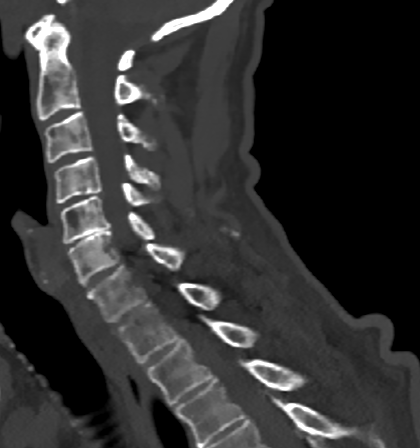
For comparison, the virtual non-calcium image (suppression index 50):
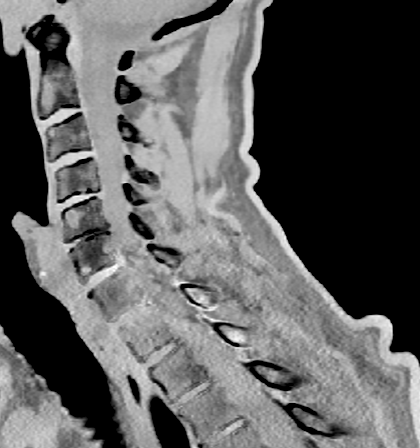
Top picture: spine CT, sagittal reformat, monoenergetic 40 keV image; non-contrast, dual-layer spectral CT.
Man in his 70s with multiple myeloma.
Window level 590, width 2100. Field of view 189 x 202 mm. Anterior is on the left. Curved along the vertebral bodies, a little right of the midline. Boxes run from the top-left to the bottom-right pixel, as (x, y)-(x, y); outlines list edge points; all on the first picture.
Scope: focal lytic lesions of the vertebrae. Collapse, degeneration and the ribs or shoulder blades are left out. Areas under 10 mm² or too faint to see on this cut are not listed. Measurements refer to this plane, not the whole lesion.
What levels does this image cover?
Levels shown: C1 to T4.
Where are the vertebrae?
C1: (24, 15)-(134, 70)
C2: (35, 22)-(138, 119)
C3: (44, 112)-(153, 161)
C4: (55, 155)-(160, 202)
C5: (61, 182)-(146, 243)
C6: (68, 212)-(153, 284)
C7: (88, 244)-(184, 322)
T1: (117, 282)-(218, 362)
T2: (148, 320)-(255, 404)
T3: (176, 359)-(300, 447)
T4: (207, 403)-(384, 447)
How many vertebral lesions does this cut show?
Six osteolytic lesions.
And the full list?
- Osteolytic lesion, 12 x 4 mm, at (42, 76)-(51, 102).
- Osteolytic lesion, 10 x 5 mm, at (66, 209)-(78, 230).
- Osteolytic lesion, 4 x 3 mm, at (83, 265)-(90, 274).
- Osteolytic lesion, 8 x 4 mm, at (102, 242)-(114, 258).
- Osteolytic lesion, 5 x 4 mm, at (129, 277)-(138, 286).
- Osteolytic lesion, 6 x 4 mm, at (159, 369)-(168, 381).